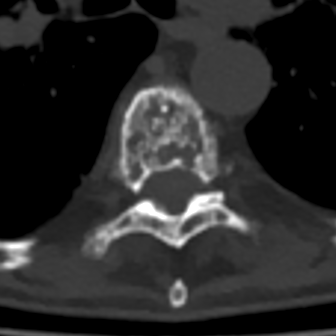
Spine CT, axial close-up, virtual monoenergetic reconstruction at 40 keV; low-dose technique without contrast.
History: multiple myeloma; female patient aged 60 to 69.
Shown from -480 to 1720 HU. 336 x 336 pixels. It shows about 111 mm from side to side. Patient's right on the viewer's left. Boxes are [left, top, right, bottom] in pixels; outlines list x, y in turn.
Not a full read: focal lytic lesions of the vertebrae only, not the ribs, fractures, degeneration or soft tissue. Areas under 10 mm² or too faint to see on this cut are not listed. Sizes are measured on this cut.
The slice lies in the thoracic spine.
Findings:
- Focal osteolytic lesion, 0.7 x 0.4 cm, seen as 2 separate areas, of which the first was measured, [128, 131, 144, 152] and [131, 162, 142, 179].
- Focal osteolytic lesion, 0.7 x 0.5 cm, seen as 2 separate areas, of which the first was measured, [143, 101, 160, 120] and [165, 103, 175, 121].
- Focal osteolytic lesion, 1.7 x 1.2 cm, outline [192, 121, 195, 122, 195, 132, 201, 139, 201, 151, 193, 157, 192, 166, 187, 166, 178, 155, 168, 161, 162, 161, 156, 154, 164, 145, 175, 143, 179, 147, 196, 148, 196, 142, 191, 137, 188, 128, 188, 124].